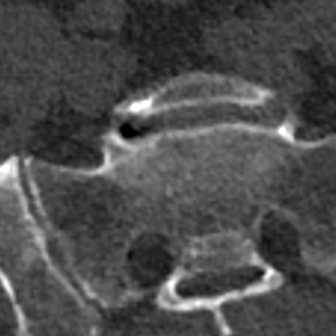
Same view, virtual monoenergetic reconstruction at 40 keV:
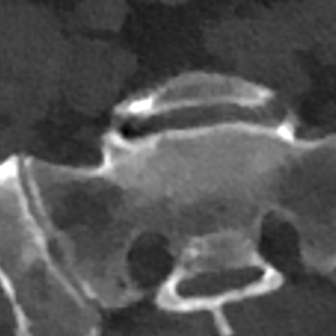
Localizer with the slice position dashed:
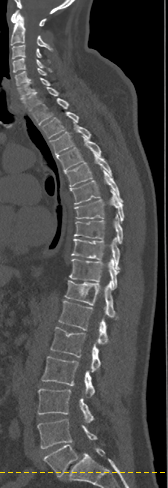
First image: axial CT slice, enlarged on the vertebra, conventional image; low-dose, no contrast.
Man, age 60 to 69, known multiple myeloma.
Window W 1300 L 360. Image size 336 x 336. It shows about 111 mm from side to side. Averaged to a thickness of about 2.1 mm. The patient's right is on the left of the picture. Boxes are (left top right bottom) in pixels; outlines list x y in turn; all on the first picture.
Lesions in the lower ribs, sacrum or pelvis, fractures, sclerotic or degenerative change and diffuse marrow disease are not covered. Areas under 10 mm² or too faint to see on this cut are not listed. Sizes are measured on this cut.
The slice passes through L5.
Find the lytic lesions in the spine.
No lytic lesion is recorded on this cut.